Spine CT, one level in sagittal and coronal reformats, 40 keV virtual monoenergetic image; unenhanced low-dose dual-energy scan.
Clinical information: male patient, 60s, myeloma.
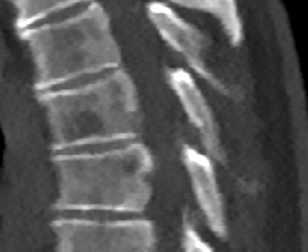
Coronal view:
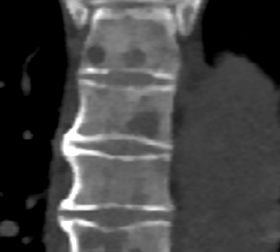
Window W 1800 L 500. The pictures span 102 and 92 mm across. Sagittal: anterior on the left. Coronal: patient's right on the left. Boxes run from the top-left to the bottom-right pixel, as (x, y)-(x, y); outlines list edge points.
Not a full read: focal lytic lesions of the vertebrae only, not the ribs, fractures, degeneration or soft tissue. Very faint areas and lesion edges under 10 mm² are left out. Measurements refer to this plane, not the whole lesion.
The pictures show the thoracic spine.
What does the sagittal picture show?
| Finding | Size | Location |
|---|---|---|
| osteolytic lesion | 11 x 3 mm | (50, 29)-(84, 39) |
| osteolytic lesion | 6 x 3 mm | (83, 19)-(97, 34) |
| osteolytic lesion | 13 x 9 mm | (65, 110)-(102, 141) |
| osteolytic lesion | 5 x 4 mm | (87, 191)-(102, 203) |
| osteolytic lesion | 6 x 4 mm | (124, 157)-(137, 172) |
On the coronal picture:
| Label | Size on this cut | Position |
|---|---|---|
| osteolytic lesion | 9 x 6 mm | (85, 41)-(104, 67) |
| osteolytic lesion | 7 x 6 mm | (123, 48)-(143, 67) |
| osteolytic lesion | 11 x 9 mm | (126, 110)-(157, 138) |
| osteolytic lesion | 6 x 5 mm | (130, 190)-(146, 204) |
| osteolytic lesion | partly visible | (81, 229)-(125, 251) |
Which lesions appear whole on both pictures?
Sagittal (65, 110)-(102, 141) matches coronal (126, 110)-(157, 138); AP 12 mm, transverse 10 mm, craniocaudal 10 mm.
Sagittal (87, 191)-(102, 203) matches coronal (130, 190)-(146, 204); AP 5 mm, transverse 5 mm, craniocaudal 5 mm.